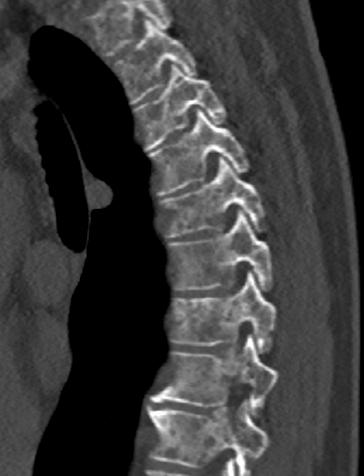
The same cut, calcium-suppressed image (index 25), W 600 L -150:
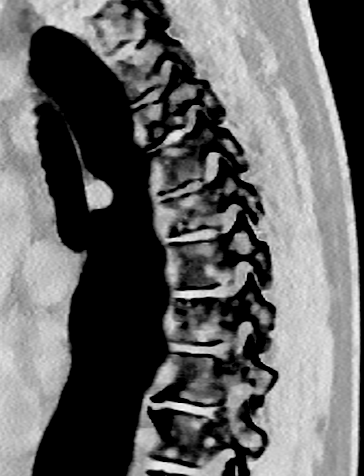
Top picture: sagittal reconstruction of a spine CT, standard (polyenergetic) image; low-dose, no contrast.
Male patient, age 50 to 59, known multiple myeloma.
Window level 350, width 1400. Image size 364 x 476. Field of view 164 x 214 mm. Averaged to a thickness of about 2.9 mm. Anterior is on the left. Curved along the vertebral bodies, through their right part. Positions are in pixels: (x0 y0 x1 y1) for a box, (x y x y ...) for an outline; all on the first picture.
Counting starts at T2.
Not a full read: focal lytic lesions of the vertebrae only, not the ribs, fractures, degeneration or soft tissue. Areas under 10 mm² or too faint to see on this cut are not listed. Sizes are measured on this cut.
Levels shown: T2 to T11.
Recorded lesions:
[{"label": "focal lytic lesion", "size": "partly visible", "location": "outline (25 0 68 0 73 9 81 5 81 0 105 0 92 14 86 11 79 12 79 19 85 21 86 26 93 30 101 54 94 55 81 39 63 28 48 23 43 15 36 14 29 5 25 4)", "density": "attenuation near 30 HU"},
{"label": "focal lytic lesion", "size": "18 by 11 mm", "location": "outline (150 41 153 41 153 43 162 50 159 54 154 56 155 60 153 64 150 65 146 71 143 70 145 67 144 61 140 63 124 61 125 59 129 60 133 52 144 51 145 46)", "density": "attenuation near 110 HU"},
{"label": "focal lytic lesion", "size": "9 by 6 mm", "location": "(148 103 160 119)"},
{"label": "focal lytic lesion", "size": "7 by 3 mm", "location": "(164 149 179 155)"},
{"label": "focal lytic lesion", "size": "5 by 4 mm", "location": "(182 197 192 206)"},
{"label": "focal lytic lesion", "size": "14 by 7 mm", "location": "(204 264 233 285)", "density": "attenuation near 90 HU"},
{"label": "focal lytic lesion", "size": "14 by 10 mm", "location": "(198 316 220 341)", "density": "attenuation near 100 HU"},
{"label": "focal lytic lesion", "size": "6 by 2 mm", "location": "(204 398 216 402)"},
{"label": "focal lytic lesion", "size": "5 by 3 mm", "location": "(165 450 175 457)"},
{"label": "focal lytic lesion", "size": "5 by 4 mm", "location": "(204 438 214 446)"}]